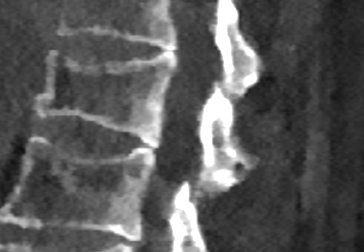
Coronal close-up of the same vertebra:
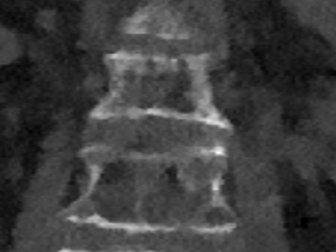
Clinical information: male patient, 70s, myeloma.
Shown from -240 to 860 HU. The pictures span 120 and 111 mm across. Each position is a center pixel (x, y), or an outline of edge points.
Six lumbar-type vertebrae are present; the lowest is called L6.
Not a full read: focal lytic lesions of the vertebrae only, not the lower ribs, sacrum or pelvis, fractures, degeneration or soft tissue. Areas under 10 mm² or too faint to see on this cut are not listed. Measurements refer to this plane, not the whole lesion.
Sagittal and coronal CT close-ups of one vertebra, virtual monoenergetic reconstruction at 40 keV; low-dose, no contrast.
Region: lumbar spine.
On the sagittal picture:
11 by 7 mm focal lytic lesion, outline (64, 76) (71, 86) (60, 97) (71, 103) (61, 108) (52, 107) (55, 101) (55, 80).
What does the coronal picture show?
12 by 9 mm focal lytic lesion, outline (181, 81) (187, 82) (188, 89) (182, 95) (194, 109) (189, 113) (164, 104) (166, 89).
6 by 4 mm focal lytic lesion, at center (171, 174).
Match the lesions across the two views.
Sagittal center (61, 92) matches coronal center (179, 97); AP 7 mm, transverse 10 mm, craniocaudal 11 mm.